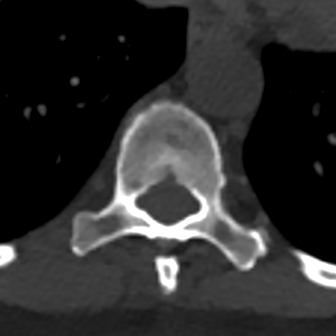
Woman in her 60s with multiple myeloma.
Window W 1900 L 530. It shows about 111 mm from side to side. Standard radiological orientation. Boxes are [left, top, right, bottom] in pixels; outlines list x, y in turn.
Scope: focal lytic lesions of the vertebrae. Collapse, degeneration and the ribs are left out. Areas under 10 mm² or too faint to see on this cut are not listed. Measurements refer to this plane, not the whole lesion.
Axial CT slice, enlarged on the vertebra, 40 keV virtual monoenergetic image; low-dose technique without contrast.
Region: thoracic spine.
Levels in the slice: T9 and T10.
T10 lies at [70, 102, 261, 270].
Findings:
No focal lytic lesion is marked on this image.